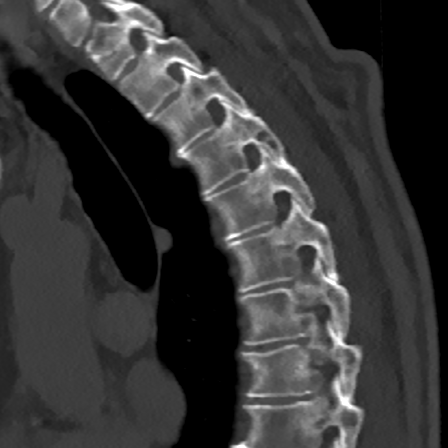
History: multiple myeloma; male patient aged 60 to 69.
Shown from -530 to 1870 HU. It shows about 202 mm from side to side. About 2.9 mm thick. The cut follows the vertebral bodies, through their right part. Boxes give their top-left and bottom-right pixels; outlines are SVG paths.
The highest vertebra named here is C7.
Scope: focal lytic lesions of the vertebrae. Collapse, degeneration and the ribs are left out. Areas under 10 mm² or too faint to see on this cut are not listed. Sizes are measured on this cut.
Spine CT, sagittal reformat, monoenergetic 40 keV image; low-dose, no contrast.
Vertebrae in view: C7 to T9.
Findings:
- 7 x 4 mm focal lytic lesion, at x1=95 y1=34 x2=104 y2=47.
- 6 x 4 mm focal lytic lesion, at x1=231 y1=157 x2=239 y2=167.
- 10 x 5 mm focal lytic lesion, at x1=275 y1=293 x2=285 y2=313.
- 6 x 4 mm focal lytic lesion, at x1=310 y1=375 x2=322 y2=383.
- 6 x 3 mm focal lytic lesion, at x1=293 y1=434 x2=300 y2=445.